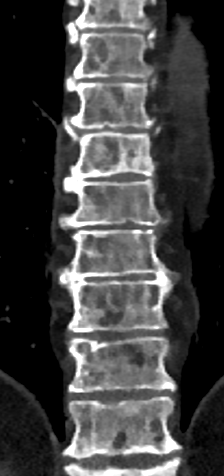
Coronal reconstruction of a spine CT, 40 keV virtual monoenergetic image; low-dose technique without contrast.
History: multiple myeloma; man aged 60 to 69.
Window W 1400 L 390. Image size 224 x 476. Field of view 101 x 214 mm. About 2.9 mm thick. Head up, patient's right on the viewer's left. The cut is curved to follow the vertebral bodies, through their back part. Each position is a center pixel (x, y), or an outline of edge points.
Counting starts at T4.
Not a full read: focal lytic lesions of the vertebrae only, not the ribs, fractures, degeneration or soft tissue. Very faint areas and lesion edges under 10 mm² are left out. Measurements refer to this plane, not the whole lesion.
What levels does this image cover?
Vertebrae in view: T4 to L1.
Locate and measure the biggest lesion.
Osteolytic lesion, 14 by 11 mm, seen as 2 separate areas, of which the first was measured, outline (87, 186) (94, 189) (104, 200) (108, 199) (106, 191) (110, 188) (116, 189) (116, 195) (107, 207) (103, 211) (100, 211) (100, 207) (85, 192) and center (144, 199).
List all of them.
- Osteolytic lesion, 8 by 6 mm, at center (111, 15).
- Osteolytic lesion, 8 by 3 mm, at center (115, 95).
- Osteolytic lesion, 11 by 6 mm, at center (113, 152).
- Osteolytic lesion, 14 by 11 mm, seen as 2 separate areas, of which the first was measured, outline (87, 186) (94, 189) (104, 200) (108, 199) (106, 191) (110, 188) (116, 189) (116, 195) (107, 207) (103, 211) (100, 211) (100, 207) (85, 192) and center (144, 199).
- Osteolytic lesion, 7 by 4 mm, at center (144, 241).
- Osteolytic lesion, 9 by 3 mm, at center (153, 294).
- Osteolytic lesion, 7 by 5 mm, at center (138, 359).
- Osteolytic lesion, 8 by 5 mm, at center (119, 439).
- Osteolytic lesion, 10 by 6 mm, at center (157, 430).